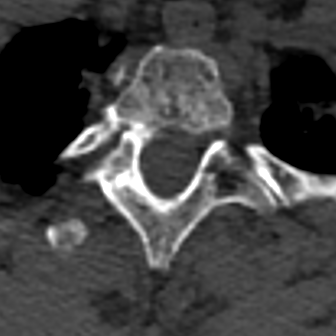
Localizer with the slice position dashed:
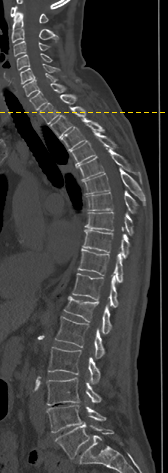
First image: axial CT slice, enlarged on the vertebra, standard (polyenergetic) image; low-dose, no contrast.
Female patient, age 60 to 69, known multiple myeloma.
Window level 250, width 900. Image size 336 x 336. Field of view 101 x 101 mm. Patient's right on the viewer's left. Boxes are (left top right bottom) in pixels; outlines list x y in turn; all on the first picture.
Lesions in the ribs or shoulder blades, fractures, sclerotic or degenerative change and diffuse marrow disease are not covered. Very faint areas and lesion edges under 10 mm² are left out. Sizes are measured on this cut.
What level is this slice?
Levels in the slice: T1, T2 and T3.
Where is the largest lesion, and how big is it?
- Osteolytic lesion, 8 mm, at (218 170 240 192).